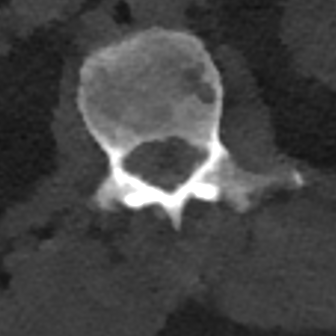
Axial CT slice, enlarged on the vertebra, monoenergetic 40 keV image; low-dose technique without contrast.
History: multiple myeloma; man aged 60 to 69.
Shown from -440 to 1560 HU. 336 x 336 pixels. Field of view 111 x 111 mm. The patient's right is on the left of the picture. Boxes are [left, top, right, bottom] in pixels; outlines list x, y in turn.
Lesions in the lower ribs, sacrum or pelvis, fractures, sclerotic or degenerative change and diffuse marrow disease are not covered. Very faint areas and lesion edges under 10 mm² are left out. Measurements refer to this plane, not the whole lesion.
Region: lumbar spine.
The slice passes through L1.
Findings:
| Label | Size on this cut | Position |
|---|---|---|
| osteolytic lesion | 14 x 6 mm | outline [191, 68, 197, 69, 198, 81, 209, 86, 212, 92, 212, 102, 202, 102, 199, 94, 191, 90, 193, 85, 184, 78, 184, 72] |